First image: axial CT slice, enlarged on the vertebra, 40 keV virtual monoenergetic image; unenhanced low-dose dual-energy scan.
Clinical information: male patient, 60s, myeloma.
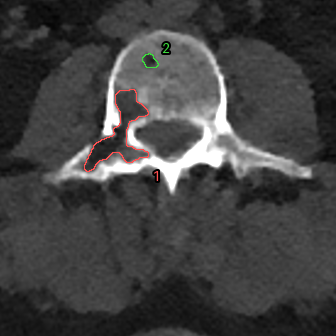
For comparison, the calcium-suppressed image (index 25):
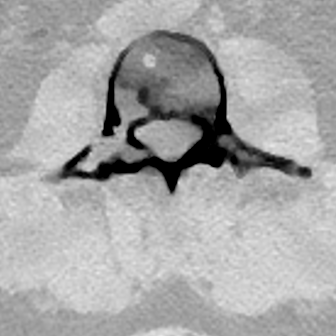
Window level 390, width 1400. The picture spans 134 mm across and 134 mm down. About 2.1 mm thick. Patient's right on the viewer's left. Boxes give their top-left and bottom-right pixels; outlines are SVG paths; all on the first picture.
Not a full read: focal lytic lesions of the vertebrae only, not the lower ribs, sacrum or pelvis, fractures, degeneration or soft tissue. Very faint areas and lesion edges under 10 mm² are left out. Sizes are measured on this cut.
Region: lumbar spine.
The slice passes through L3.
The vertebra's cross-section is at x1=48 y1=30 x2=310 y2=188.
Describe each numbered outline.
1. Focal lytic lesion, 37 x 22 mm, outline M130 90L134 91L135 101L147 113L128 121L125 129V145L135 150H142L147 155L127 161L119 151H112L87 170L85 165L94 146L112 137L115 134L114 129L121 123V111L116 103V95L120 91Z.
2. Focal lytic lesion, 6 x 4 mm, at x1=143 y1=54 x2=157 y2=66.